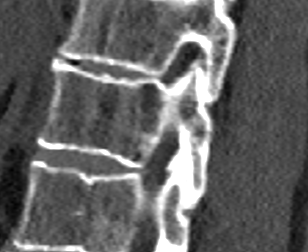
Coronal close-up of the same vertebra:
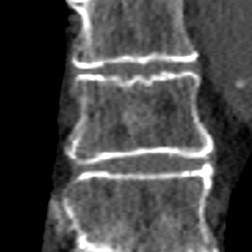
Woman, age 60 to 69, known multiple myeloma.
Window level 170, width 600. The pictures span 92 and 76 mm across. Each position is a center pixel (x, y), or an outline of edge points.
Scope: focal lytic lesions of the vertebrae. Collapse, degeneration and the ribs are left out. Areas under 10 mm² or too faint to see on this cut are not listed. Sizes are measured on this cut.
Two enlarged CT reformats of a vertebra, sagittal then coronal, monoenergetic 80 keV image; low-dose, no contrast.
Region: thoracic spine.
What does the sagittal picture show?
| Finding | Size | Location |
|---|---|---|
| lytic lesion | 10 by 3 mm | center (102, 35) |
| lytic lesion | 19 by 6 mm | outline (110, 83) (118, 88) (118, 104) (112, 109) (113, 119) (107, 132) (110, 138) (104, 140) (106, 146) (100, 146) (94, 142) (91, 133) (102, 111) (99, 101) |
| lytic lesion | 13 by 5 mm | center (149, 104) |
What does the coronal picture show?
| Finding | Size | Location |
|---|---|---|
| lytic lesion | 10 by 7 mm | center (160, 33) |
| lytic lesion | 17 by 6 mm | center (165, 115) |
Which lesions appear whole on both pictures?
The lesion at center (102, 35) (sagittal) is the one at center (160, 33) (coronal): 4 mm front to back, 7 mm side to side, 10 mm tall.
Sagittal center (105, 114) matches coronal center (165, 115); AP 8 mm, transverse 7 mm, craniocaudal 19 mm.